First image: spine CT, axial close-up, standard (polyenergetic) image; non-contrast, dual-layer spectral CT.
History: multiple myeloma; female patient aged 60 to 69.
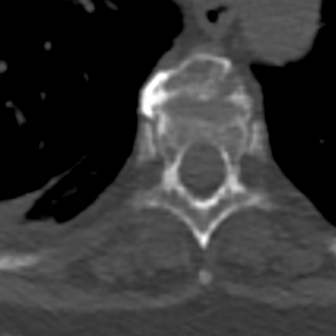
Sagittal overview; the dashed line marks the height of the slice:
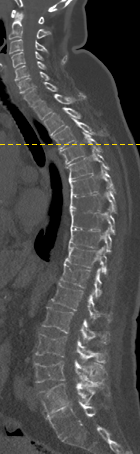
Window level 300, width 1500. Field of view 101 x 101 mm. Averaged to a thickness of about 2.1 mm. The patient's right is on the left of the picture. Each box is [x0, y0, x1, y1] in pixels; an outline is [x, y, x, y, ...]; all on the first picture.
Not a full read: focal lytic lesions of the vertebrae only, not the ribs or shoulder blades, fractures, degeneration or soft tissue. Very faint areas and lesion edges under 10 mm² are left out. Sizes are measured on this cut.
The slice cuts parts of T3 and T4.
Lesions:
Osteolytic lesion, 8 x 5 mm, at [218, 73, 236, 97].
In all, one osteolytic lesion on this image.